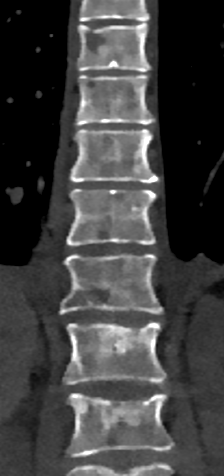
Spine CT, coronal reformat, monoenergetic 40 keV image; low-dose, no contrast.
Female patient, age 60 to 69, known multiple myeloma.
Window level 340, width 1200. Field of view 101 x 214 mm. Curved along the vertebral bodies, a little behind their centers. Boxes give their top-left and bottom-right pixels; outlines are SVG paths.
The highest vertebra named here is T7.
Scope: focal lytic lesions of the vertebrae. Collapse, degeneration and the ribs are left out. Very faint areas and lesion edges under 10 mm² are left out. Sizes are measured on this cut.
Levels shown: T7 to L3.
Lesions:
1.0 x 0.9 cm lytic lesion, at x1=86 y1=31 x2=105 y2=52.
1.0 x 0.6 cm lytic lesion, at x1=65 y1=292 x2=85 y2=306.
0.9 x 0.5 cm lytic lesion, at x1=89 y1=289 x2=109 y2=301.